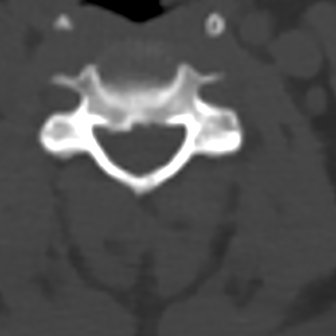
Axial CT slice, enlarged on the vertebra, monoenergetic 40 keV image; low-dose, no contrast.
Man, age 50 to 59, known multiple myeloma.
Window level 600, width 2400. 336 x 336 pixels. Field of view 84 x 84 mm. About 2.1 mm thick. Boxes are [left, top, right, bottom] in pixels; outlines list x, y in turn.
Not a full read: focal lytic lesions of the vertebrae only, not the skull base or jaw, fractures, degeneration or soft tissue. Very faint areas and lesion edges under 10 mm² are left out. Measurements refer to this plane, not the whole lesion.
The slice lies in the cervical spine.
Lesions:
No lytic lesion was outlined on this cut.